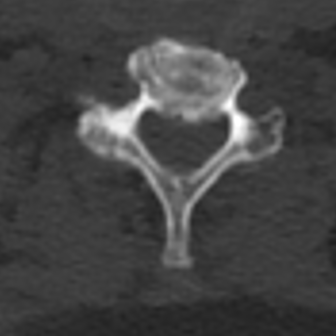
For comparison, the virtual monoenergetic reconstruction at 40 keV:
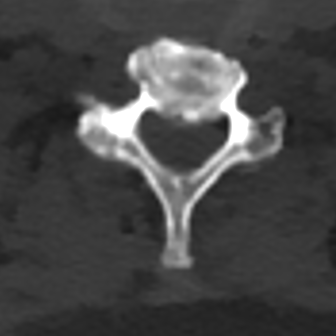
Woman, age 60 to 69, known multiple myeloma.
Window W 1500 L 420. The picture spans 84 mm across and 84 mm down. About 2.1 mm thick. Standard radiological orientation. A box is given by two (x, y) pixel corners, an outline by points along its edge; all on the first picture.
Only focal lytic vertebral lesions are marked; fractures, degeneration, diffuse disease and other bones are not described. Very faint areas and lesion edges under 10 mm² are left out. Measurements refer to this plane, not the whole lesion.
Top picture: axial CT slice, enlarged on the vertebra, virtual monoenergetic reconstruction at 80 keV; low-dose, no contrast.
The slice lies in the cervical spine.
Levels in the slice: C5, C6 and C7.
The vertebra's cross-section is at (79, 46)-(285, 267).
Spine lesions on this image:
No lytic lesion is recorded on this cut.